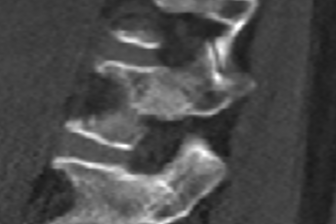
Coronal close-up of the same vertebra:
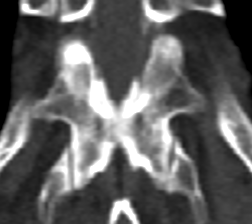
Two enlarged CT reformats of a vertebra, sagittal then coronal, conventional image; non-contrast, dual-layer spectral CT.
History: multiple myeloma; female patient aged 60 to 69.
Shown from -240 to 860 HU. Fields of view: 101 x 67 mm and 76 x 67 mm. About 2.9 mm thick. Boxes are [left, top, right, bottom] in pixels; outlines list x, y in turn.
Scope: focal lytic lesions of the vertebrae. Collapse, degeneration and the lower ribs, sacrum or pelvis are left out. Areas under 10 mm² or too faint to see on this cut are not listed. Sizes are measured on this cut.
Thoracic and lumbar spine.
The pictures are centered on T12. Neighbors in view: T11 and L1.
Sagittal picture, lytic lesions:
6 x 5 mm osteolytic lesion, at [199, 91, 219, 107].
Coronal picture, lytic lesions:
- 6 x 5 mm osteolytic lesion, at [169, 88, 184, 105].
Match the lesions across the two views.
The lesion at [199, 91, 219, 107] (sagittal) is the one at [169, 88, 184, 105] (coronal): 6 mm front to back, 5 mm side to side, 5 mm tall.